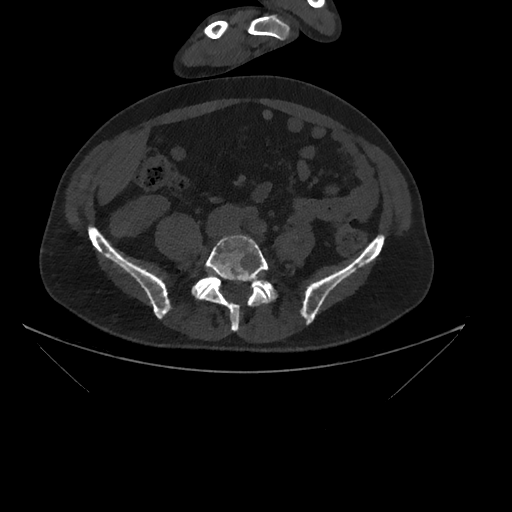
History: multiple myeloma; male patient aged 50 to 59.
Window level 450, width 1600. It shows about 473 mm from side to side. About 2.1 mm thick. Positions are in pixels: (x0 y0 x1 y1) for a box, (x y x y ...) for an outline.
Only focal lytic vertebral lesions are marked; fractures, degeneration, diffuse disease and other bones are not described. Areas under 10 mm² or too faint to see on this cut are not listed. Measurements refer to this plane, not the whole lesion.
Transverse CT image of the body, 40 keV virtual monoenergetic image; low-dose technique without contrast.
Region: lumbar spine.
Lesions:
- 7 mm osteolytic lesion, at (216 246 221 253).
- 4 mm osteolytic lesion, at (231 268 234 272).
- 22 mm osteolytic lesion, at (240 252 260 275).